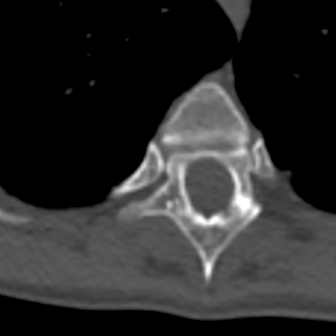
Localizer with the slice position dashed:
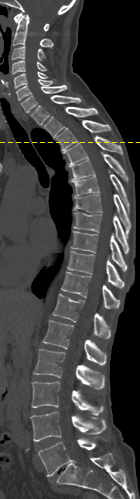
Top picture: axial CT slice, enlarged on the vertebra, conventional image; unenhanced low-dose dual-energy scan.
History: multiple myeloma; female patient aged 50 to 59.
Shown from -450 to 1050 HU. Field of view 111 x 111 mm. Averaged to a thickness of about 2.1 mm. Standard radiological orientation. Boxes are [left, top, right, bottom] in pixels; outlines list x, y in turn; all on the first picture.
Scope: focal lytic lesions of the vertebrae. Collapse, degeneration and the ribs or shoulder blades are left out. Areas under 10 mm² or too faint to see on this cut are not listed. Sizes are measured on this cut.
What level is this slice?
Levels in the slice: T3 and T4.
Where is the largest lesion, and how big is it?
No focal lytic lesion is marked on this image.